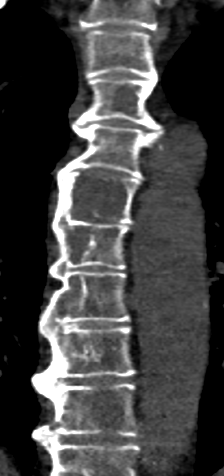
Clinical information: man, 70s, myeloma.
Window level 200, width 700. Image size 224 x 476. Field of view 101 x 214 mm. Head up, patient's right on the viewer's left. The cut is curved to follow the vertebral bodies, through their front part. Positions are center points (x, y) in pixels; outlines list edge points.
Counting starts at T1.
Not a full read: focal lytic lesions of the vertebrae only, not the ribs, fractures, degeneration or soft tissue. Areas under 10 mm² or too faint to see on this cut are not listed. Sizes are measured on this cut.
Coronal reconstruction of a spine CT, conventional reconstruction; non-contrast, dual-layer spectral CT.
The image shows T1 to T10.
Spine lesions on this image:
[{"label": "focal osteolytic lesion", "size": "partly visible", "location": "center (121, 3)"},
{"label": "focal osteolytic lesion", "size": "15 x 12 mm", "location": "center (123, 100)"},
{"label": "focal osteolytic lesion", "size": "18 x 12 mm", "location": "center (121, 150)"},
{"label": "focal osteolytic lesion", "size": "27 x 20 mm", "location": "outline (82, 174) (108, 176) (122, 183) (126, 189) (126, 202) (119, 216) (100, 215) (95, 211) (88, 215) (78, 215) (71, 211) (73, 189)"},
{"label": "focal osteolytic lesion", "size": "18 x 11 mm", "location": "center (78, 245)"},
{"label": "focal osteolytic lesion", "size": "20 x 9 mm", "location": "center (69, 295)"},
{"label": "focal osteolytic lesion", "size": "10 x 6 mm", "location": "center (93, 306)"},
{"label": "focal osteolytic lesion", "size": "7 x 6 mm", "location": "center (106, 285)"},
{"label": "focal osteolytic lesion", "size": "17 x 11 mm", "location": "center (110, 350)"},
{"label": "focal osteolytic lesion", "size": "23 x 16 mm", "location": "outline (98, 390) (115, 390) (117, 392) (118, 401) (124, 407) (124, 420) (120, 425) (121, 430) (101, 430) (92, 417) (90, 408) (84, 402) (84, 397)"},
{"label": "focal osteolytic lesion", "size": "9 x 6 mm", "location": "center (69, 456)"}]